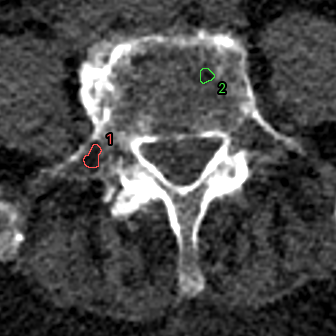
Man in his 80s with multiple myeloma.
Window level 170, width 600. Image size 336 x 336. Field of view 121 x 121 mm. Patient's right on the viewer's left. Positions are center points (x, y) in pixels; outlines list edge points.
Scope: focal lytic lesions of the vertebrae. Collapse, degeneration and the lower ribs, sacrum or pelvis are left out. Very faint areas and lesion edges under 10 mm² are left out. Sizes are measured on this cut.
Axial CT slice, enlarged on the vertebra, standard (polyenergetic) image; unenhanced low-dose dual-energy scan.
Region: lumbar spine.
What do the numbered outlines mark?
1. 8 x 5 mm focal lytic lesion, at center (92, 155).
2. 5 x 4 mm focal lytic lesion, at center (207, 75).